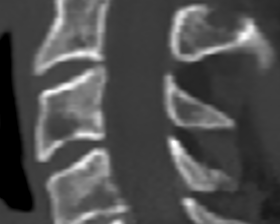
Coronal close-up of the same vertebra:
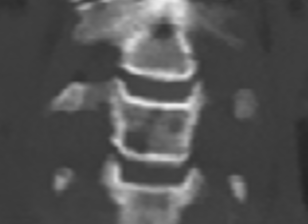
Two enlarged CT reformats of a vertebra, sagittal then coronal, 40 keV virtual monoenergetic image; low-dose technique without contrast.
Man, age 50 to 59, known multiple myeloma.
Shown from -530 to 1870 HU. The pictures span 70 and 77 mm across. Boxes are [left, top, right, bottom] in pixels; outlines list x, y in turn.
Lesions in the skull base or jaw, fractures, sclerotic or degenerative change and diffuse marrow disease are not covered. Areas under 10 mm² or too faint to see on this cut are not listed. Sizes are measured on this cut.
The pictures show the cervical spine.
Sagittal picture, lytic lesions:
[{"label": "focal lytic lesion", "size": "0.8 x 0.6 cm", "location": "outline [53, 114, 65, 119, 73, 116, 77, 121, 76, 127, 64, 137, 52, 137, 47, 131, 47, 123]"},
{"label": "focal lytic lesion", "size": "0.9 x 0.6 cm", "location": "outline [100, 186, 112, 193, 111, 204, 105, 208, 80, 209, 82, 200]"}]
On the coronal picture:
[{"label": "focal lytic lesion", "size": "0.6 x 0.4 cm", "location": "[153, 22, 175, 38]"},
{"label": "focal lytic lesion", "size": "0.9 x 0.6 cm", "location": "outline [148, 120, 154, 123, 145, 131, 148, 147, 144, 150, 128, 148, 126, 134]"}]
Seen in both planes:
The lesion at [47, 114, 77, 137] (sagittal) is the one at [126, 120, 154, 150] (coronal): 8 mm front to back, 7 mm side to side, 8 mm tall.